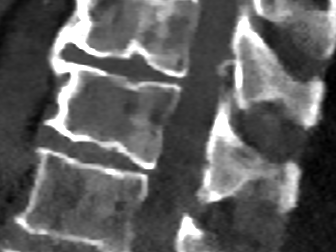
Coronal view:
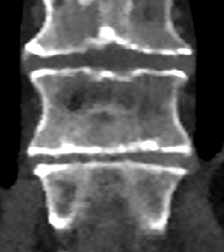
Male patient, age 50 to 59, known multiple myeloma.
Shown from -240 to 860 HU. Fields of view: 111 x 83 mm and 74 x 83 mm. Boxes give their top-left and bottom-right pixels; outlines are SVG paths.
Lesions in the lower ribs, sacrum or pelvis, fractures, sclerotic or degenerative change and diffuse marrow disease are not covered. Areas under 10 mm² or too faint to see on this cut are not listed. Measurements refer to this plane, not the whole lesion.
Spine CT, one level in sagittal and coronal reformats, 40 keV virtual monoenergetic image; low-dose, no contrast.
Thoracic and lumbar spine.
Centered on T12. Also in view: T10, T11 and L1.
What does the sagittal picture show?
Partly visible focal osteolytic lesion, at x1=98 y1=0 x2=120 y2=9. Focal osteolytic lesion, 6 by 4 mm, seen as 2 separate areas, of which the first was measured, x1=148 y1=111 x2=164 y2=124 and x1=124 y1=100 x2=135 y2=112. Focal osteolytic lesion, 12 by 9 mm, at x1=53 y1=178 x2=84 y2=208.
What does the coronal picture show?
Focal osteolytic lesion, 16 by 7 mm, at x1=67 y1=87 x2=114 y2=110. Focal osteolytic lesion, 12 by 7 mm, at x1=56 y1=180 x2=76 y2=214.